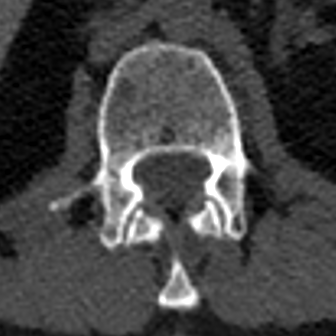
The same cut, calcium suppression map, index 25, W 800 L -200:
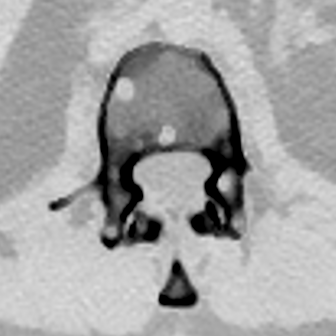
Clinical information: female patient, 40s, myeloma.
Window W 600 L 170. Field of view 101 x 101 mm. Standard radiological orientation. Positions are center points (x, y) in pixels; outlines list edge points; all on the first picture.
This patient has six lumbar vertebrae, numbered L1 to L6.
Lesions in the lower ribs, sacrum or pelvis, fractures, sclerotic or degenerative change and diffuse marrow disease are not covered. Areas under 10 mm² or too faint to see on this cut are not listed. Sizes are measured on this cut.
First image: axial CT slice, enlarged on the vertebra, monoenergetic 80 keV image; low-dose, no contrast.
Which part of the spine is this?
The slice lies in the lumbar spine.
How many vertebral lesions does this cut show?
Two lytic lesions.
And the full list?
Lytic lesion, 7 x 6 mm, at center (124, 88).
Lytic lesion, 6 x 5 mm, at center (166, 133).